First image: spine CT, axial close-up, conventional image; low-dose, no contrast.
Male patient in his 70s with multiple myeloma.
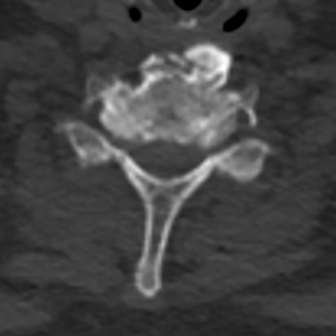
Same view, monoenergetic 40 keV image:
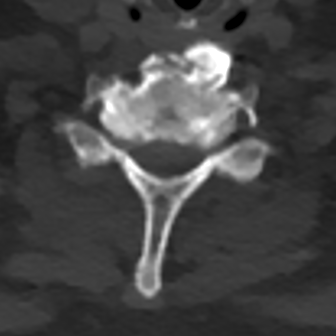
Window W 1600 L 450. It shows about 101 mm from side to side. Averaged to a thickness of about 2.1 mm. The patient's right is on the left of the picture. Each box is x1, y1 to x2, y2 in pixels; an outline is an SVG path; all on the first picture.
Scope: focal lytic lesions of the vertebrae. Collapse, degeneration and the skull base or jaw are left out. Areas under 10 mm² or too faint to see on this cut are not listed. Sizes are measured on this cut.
Region: cervical spine.
Spine lesions on this image:
No lytic lesion was outlined on this cut.